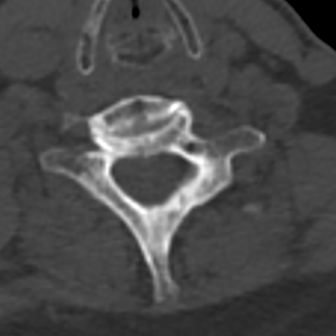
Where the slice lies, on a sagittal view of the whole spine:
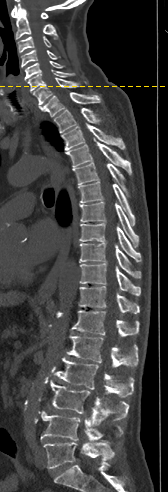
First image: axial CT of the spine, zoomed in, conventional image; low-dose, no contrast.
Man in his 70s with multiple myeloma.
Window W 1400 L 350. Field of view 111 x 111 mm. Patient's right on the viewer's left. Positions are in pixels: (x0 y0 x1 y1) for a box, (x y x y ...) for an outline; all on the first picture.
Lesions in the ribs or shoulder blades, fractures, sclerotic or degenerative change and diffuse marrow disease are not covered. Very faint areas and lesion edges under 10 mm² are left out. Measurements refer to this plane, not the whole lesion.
Levels in the slice: C6 and C7.
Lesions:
Osteolytic lesion, 6 mm, at (130 102 146 112).
Summary: one osteolytic lesion.